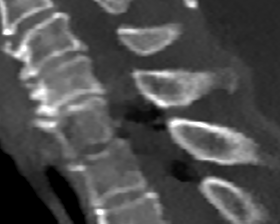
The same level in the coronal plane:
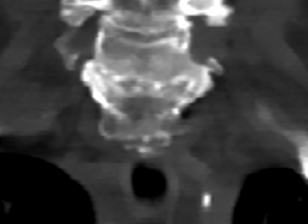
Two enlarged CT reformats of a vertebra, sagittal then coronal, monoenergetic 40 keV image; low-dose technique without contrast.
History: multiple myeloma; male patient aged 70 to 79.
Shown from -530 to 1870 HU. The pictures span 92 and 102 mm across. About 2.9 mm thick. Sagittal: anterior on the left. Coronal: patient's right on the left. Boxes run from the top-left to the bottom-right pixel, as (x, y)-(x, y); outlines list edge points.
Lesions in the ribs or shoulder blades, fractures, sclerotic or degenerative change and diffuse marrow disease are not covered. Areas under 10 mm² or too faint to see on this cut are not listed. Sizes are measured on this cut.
The pictures show the cervical and thoracic spine.
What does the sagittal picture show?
Focal osteolytic lesion, 7 x 3 mm, at (62, 117)-(73, 138).
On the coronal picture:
10 x 7 mm focal osteolytic lesion, at (121, 98)-(151, 119).
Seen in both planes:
The lesion at (62, 117)-(73, 138) (sagittal) is the one at (121, 98)-(151, 119) (coronal): 4 mm front to back, 10 mm side to side, 7 mm tall.